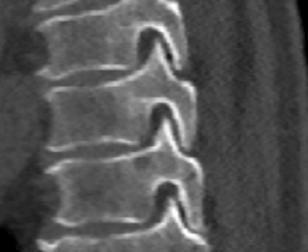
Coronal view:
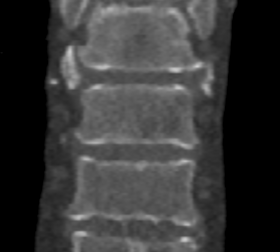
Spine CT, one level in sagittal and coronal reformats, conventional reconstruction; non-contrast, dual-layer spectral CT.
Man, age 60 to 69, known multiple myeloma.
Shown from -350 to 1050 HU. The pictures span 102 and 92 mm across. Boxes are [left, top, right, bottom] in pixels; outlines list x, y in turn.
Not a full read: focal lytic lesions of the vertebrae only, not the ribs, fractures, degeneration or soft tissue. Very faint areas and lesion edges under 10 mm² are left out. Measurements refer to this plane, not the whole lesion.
Thoracic spine.
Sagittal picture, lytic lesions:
- 1.7 x 0.8 cm osteolytic lesion, outline [74, 93, 78, 99, 82, 99, 83, 94, 94, 98, 94, 106, 99, 106, 104, 112, 111, 110, 115, 114, 115, 123, 110, 127, 109, 132, 99, 132, 101, 125, 94, 113, 75, 110].
- 0.8 x 0.3 cm osteolytic lesion, at [78, 190, 100, 200].
- 0.6 x 0.3 cm osteolytic lesion, at [134, 157, 149, 167].
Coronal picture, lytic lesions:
- 1.0 x 0.6 cm osteolytic lesion, in 2 parts (size of the first), [160, 106, 180, 136] and [140, 119, 159, 137].